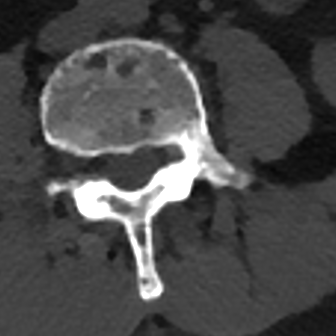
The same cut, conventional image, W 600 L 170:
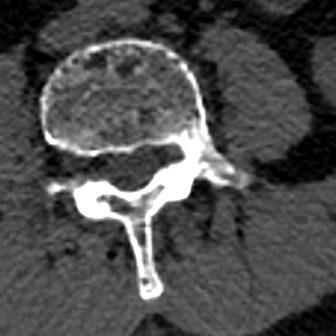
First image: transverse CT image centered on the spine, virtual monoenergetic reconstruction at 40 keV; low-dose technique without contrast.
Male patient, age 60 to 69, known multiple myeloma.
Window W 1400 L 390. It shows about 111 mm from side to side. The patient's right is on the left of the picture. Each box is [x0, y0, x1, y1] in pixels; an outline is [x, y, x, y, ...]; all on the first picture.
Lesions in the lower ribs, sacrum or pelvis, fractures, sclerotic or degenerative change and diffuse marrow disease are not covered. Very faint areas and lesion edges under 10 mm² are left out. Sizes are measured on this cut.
Region: lumbar spine.
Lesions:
9 mm lytic lesion, at [84, 51, 106, 70]. 7 mm lytic lesion, at [116, 62, 135, 77]. 6 mm lytic lesion, at [140, 109, 154, 123].
Total: three lytic lesions. Largest: 9 mm.